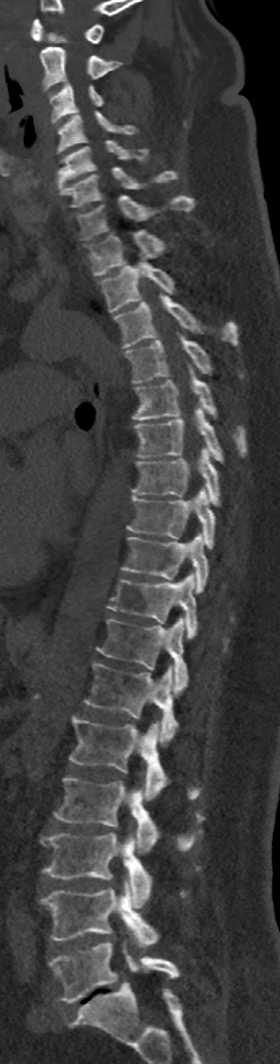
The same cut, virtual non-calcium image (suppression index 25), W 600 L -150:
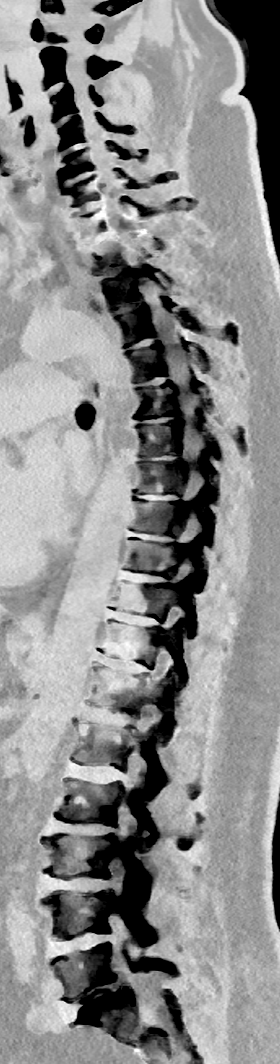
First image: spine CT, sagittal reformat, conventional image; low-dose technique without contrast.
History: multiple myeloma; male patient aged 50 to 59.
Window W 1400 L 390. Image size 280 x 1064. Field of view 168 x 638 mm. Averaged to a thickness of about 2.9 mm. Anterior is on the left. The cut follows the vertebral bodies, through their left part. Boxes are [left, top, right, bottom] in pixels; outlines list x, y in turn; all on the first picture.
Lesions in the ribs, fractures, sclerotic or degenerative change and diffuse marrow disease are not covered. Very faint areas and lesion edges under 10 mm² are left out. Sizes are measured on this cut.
The image shows C1 to L5.
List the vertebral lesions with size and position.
| Label | Size on this cut | Position |
|---|---|---|
| lytic lesion | 6 x 4 mm | in 2 parts (size of the first), [154, 399, 161, 407] and [157, 390, 162, 395] |
| lytic lesion | 6 x 3 mm | [149, 433, 155, 441] |
| lytic lesion | 6 x 4 mm | [156, 483, 162, 492] |
| lytic lesion | 11 x 5 mm | [158, 553, 170, 569] |
| lytic lesion | 20 x 14 mm | [119, 585, 146, 611] |
| lytic lesion | 6 x 5 mm | [121, 626, 129, 634] |
| lytic lesion | 6 x 4 mm | [126, 651, 134, 659] |
| lytic lesion | 10 x 7 mm | [100, 672, 113, 683] |
| lytic lesion | 4 x 3 mm | [123, 676, 128, 681] |
| lytic lesion | 8 x 5 mm | [79, 724, 87, 735] |
| lytic lesion | 8 x 4 mm | in 2 parts (size of the first), [95, 733, 106, 741] and [112, 736, 120, 742] |
| lytic lesion | 9 x 6 mm | [74, 796, 86, 806] |
| lytic lesion | 9 x 6 mm | [79, 907, 92, 916] |